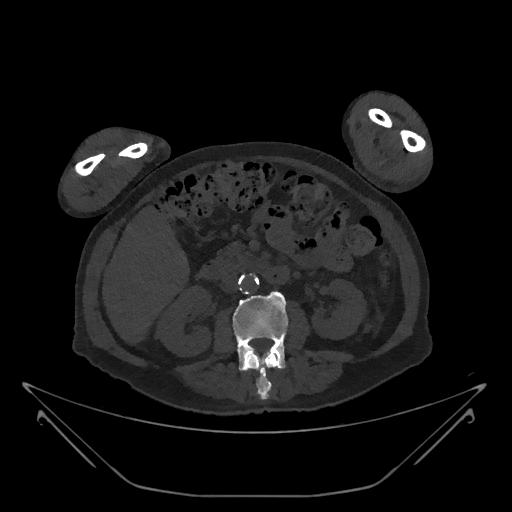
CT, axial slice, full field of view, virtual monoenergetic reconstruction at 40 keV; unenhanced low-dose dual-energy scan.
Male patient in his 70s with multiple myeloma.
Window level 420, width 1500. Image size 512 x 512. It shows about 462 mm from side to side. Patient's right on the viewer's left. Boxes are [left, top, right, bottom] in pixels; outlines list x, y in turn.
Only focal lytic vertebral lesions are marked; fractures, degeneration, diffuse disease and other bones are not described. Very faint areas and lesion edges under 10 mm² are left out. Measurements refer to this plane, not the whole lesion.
Region: lumbar spine.
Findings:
No lytic lesion is recorded on this cut.